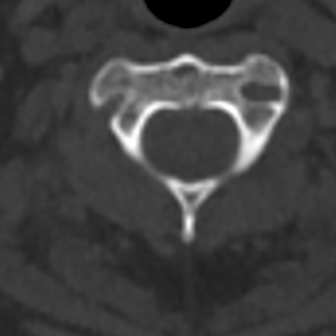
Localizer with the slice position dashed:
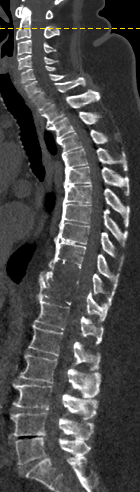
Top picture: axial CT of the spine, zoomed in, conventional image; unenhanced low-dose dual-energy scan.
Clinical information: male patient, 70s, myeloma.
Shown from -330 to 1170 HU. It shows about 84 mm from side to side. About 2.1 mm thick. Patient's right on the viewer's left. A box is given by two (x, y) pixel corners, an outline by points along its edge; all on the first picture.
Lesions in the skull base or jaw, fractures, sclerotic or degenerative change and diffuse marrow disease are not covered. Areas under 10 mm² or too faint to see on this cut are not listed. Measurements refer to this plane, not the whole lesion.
Level: C2.
Vertebra: (89, 55)-(287, 240).
Findings:
No lytic lesion was outlined on this cut.